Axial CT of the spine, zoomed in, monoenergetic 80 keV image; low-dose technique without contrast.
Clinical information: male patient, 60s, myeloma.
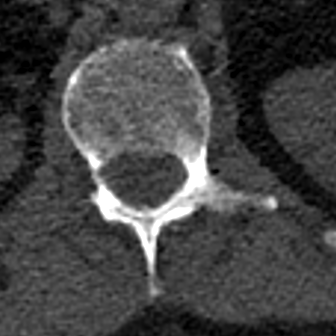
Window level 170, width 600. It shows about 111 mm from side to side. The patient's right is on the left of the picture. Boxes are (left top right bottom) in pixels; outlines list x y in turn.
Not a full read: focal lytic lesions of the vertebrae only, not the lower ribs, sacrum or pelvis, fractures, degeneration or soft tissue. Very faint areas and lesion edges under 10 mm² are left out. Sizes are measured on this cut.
The slice lies in the lumbar spine.
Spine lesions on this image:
Lytic lesion, 7 by 3 mm, at (71 115 81 136).
Lytic lesion, 7 by 5 mm, at (106 122 120 142).
Lytic lesion, 7 by 3 mm, at (176 105 197 115).